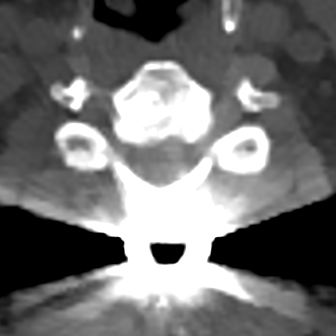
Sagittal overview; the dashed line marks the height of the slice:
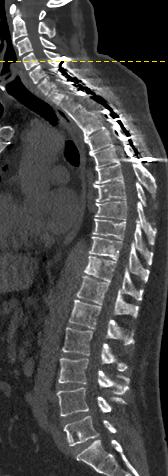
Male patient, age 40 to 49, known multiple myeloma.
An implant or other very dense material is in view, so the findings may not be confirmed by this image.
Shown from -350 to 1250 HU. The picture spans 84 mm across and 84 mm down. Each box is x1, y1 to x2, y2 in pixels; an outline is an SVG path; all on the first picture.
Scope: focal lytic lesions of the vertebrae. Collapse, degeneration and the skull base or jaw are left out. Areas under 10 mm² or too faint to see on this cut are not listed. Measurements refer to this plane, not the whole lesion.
Top picture: spine CT, axial close-up, virtual monoenergetic reconstruction at 40 keV; non-contrast, dual-layer spectral CT.
The slice cuts parts of C4 and C5.
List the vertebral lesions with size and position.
No lytic lesion was outlined on this cut.